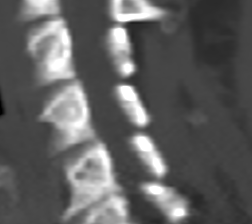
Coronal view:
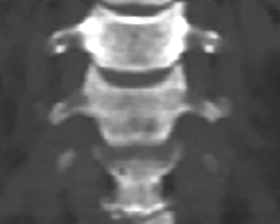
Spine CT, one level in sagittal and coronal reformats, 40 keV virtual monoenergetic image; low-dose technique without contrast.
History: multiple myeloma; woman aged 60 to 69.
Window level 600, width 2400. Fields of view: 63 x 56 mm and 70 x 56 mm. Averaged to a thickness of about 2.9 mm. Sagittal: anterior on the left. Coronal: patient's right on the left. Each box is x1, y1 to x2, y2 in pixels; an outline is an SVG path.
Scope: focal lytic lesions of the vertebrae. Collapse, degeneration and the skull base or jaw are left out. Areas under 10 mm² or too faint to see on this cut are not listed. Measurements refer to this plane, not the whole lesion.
The pictures show the cervical spine.
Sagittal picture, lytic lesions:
No lytic lesion is recorded on this cut.
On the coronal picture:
No lytic lesion is recorded on this cut.